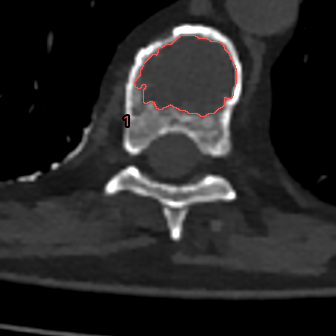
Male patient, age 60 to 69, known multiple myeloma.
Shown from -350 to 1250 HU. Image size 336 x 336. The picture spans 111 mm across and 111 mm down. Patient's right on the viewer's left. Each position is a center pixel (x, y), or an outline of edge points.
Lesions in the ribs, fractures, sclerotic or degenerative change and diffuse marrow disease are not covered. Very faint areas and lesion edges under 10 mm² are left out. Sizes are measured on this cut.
Spine CT, axial close-up, monoenergetic 40 keV image; non-contrast, dual-layer spectral CT.
The slice lies in the thoracic spine.
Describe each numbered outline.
1. Focal lytic lesion, 34 x 26 mm, outline (181, 36) (220, 43) (234, 66) (232, 94) (224, 96) (223, 104) (213, 112) (201, 115) (170, 103) (159, 108) (152, 100) (144, 101) (146, 84) (135, 84) (144, 64).